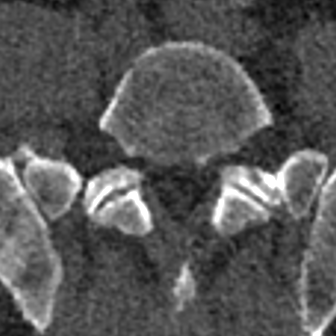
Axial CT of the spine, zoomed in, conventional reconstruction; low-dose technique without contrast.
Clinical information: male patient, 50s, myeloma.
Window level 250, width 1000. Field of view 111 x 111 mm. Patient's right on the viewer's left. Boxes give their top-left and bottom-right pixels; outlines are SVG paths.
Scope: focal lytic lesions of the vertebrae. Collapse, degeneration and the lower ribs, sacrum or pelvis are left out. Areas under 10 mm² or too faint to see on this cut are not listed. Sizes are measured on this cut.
The slice lies in the lumbar spine.
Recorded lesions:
No lytic lesion is recorded on this cut.